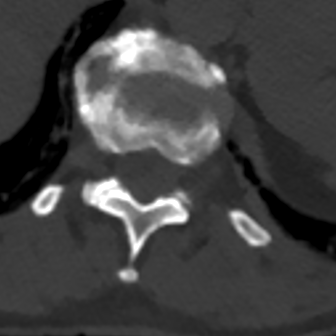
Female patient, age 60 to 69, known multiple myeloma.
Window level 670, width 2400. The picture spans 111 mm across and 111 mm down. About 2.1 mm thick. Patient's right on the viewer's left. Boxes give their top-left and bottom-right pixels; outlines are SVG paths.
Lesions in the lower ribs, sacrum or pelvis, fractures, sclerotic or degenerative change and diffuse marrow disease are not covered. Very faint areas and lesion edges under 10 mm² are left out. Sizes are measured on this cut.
Transverse CT image centered on the spine, virtual monoenergetic reconstruction at 40 keV; unenhanced low-dose dual-energy scan.
The slice lies in the thoracic and lumbar spine.
Findings:
No lytic lesion was outlined on this cut.